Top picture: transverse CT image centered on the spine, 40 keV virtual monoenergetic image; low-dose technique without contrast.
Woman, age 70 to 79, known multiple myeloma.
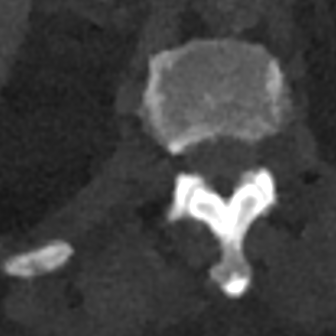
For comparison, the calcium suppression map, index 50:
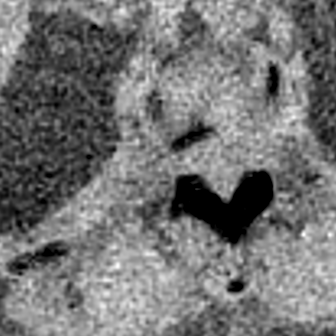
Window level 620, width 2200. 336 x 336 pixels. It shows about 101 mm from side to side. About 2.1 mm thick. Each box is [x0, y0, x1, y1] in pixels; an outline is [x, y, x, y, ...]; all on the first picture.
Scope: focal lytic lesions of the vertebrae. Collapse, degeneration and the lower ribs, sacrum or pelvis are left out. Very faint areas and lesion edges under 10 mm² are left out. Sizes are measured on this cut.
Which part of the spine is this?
Region: thoracic and lumbar spine.
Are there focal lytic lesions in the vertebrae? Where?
No lytic lesion is recorded on this cut.